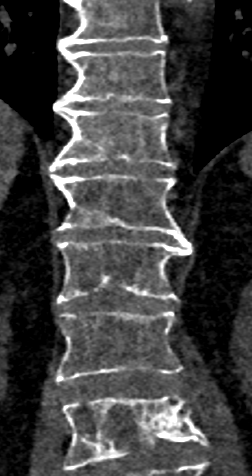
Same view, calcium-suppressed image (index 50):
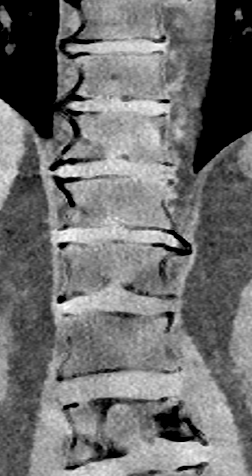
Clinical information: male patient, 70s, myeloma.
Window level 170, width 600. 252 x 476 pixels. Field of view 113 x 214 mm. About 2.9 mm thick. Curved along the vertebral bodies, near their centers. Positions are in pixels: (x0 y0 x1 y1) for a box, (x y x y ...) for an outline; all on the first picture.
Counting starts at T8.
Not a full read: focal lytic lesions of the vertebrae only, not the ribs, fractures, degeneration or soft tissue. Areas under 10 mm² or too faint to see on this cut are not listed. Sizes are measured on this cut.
First image: coronal reconstruction of a spine CT, conventional reconstruction; low-dose, no contrast.
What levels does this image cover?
Vertebrae in view: T8 to L3.
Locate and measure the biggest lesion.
21 x 15 mm focal lytic lesion, at (105 405 139 447); about 40 HU inside.
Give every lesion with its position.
12 x 9 mm focal lytic lesion, at (138 13 158 37); about 40 HU inside.
6 x 3 mm focal lytic lesion, at (85 63 93 74).
15 x 7 mm focal lytic lesion, at (142 124 159 157); about 70 HU inside.
8 x 4 mm focal lytic lesion, at (77 192 93 203).
10 x 5 mm focal lytic lesion, at (79 276 99 289).
14 x 10 mm focal lytic lesion, at (107 258 134 281); about 30 HU inside.
14 x 9 mm focal lytic lesion, at (74 405 95 434); about 30 HU inside.
21 x 15 mm focal lytic lesion, at (105 405 139 447); about 40 HU inside.